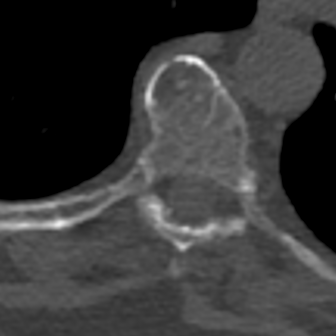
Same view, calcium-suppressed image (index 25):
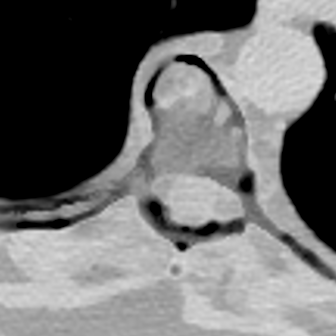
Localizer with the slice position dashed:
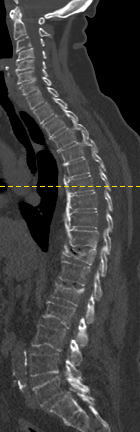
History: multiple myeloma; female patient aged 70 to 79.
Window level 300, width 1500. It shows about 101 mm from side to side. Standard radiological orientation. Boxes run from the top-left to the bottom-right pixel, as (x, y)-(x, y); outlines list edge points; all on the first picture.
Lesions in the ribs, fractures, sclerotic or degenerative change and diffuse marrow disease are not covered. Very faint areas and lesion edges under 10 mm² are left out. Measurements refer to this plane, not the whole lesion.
First image: axial CT of the spine, zoomed in, conventional reconstruction; low-dose technique without contrast.
The slice passes through T7.
T7 lies at (145, 55)-(247, 250).
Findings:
18 x 13 mm osteolytic lesion, at (155, 65)-(212, 109).
Total: one osteolytic lesion.